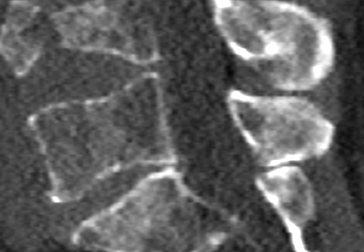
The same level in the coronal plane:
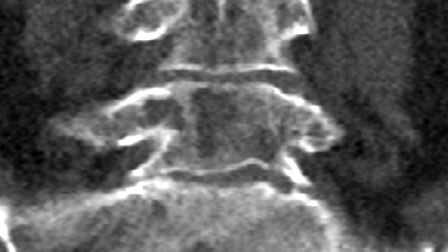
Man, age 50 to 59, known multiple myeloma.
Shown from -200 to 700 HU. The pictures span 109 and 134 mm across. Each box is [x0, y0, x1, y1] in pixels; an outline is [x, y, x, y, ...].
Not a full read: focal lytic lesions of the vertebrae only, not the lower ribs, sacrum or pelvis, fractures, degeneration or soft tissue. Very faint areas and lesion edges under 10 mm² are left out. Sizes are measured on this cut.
Spine CT, one level in sagittal and coronal reformats, standard (polyenergetic) image; non-contrast, dual-layer spectral CT.
Lumbar spine.
The pictures are centered on L5. Neighbors in view: L4.
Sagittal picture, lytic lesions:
- Focal osteolytic lesion, 13 by 10 mm, at [21, 12, 62, 49].
- Focal osteolytic lesion, partly visible, seen as 2 separate areas, [114, 0, 156, 55] and [107, 31, 125, 47].
- Focal osteolytic lesion, 20 by 13 mm, at [113, 79, 156, 145].
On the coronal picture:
Focal osteolytic lesion, partly visible, seen as 2 separate areas, outline [191, 0, 213, 0, 215, 3, 218, 9, 218, 32, 215, 35, 215, 43, 218, 44, 224, 37, 221, 55, 225, 58, 228, 56, 228, 37, 230, 35, 233, 38, 234, 60, 231, 64, 217, 63, 211, 68, 204, 62, 204, 55, 212, 51, 213, 42, 210, 40, 209, 44, 201, 47, 198, 23, 191, 15] and [225, 5, 240, 19].
Focal osteolytic lesion, 21 by 14 mm, seen as 2 separate areas, of which the first was measured, outline [198, 89, 207, 89, 215, 94, 232, 94, 231, 102, 237, 110, 233, 122, 223, 118, 221, 124, 212, 127, 215, 146, 210, 155, 203, 156, 198, 148, 198, 133, 195, 128, 200, 116, 197, 105, 191, 99, 192, 94] and [145, 98, 184, 129].
Focal osteolytic lesion, 11 by 8 mm, at [250, 129, 277, 162].